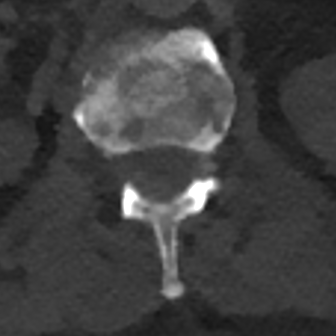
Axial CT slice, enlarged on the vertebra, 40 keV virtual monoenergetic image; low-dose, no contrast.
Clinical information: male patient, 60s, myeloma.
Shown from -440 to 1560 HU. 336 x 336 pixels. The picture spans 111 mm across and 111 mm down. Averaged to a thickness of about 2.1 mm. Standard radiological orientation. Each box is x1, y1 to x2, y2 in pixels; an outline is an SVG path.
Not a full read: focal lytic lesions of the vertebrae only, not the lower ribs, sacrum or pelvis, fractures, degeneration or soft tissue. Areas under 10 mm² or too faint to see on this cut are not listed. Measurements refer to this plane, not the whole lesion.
The slice lies in the lumbar spine.
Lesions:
- 0.4 x 0.3 cm osteolytic lesion, at x1=98 y1=125 x2=108 y2=135.
- 1.0 x 0.6 cm osteolytic lesion, at x1=119 y1=118 x2=144 y2=141.
- 1.4 x 0.6 cm osteolytic lesion, outline M203 92L212 99V110L221 114L220 132L213 128L212 118L198 109V100Z.